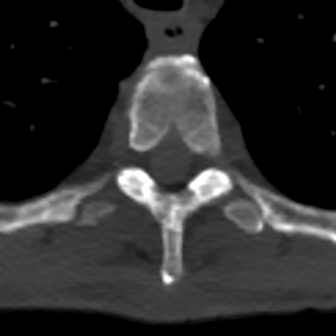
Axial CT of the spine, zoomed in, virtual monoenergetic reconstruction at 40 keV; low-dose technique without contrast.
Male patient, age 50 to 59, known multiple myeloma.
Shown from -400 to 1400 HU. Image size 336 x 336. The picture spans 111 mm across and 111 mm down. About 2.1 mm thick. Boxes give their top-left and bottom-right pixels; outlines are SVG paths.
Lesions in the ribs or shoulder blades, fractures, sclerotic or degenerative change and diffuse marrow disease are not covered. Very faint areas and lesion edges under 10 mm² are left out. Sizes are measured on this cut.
Region: thoracic spine.
The slice cuts parts of T3 and T4.
The vertebra's cross-section is at x1=118 y1=68 x2=231 y2=283.
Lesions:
No focal lytic lesion is marked on this image.